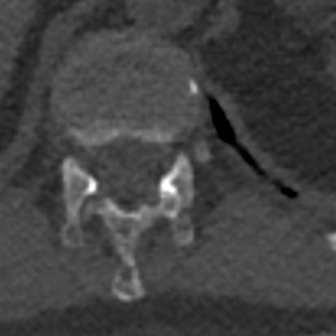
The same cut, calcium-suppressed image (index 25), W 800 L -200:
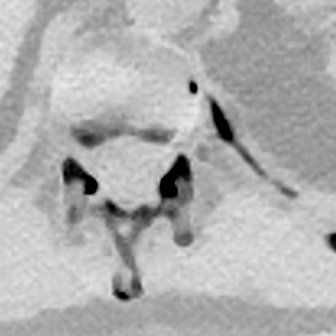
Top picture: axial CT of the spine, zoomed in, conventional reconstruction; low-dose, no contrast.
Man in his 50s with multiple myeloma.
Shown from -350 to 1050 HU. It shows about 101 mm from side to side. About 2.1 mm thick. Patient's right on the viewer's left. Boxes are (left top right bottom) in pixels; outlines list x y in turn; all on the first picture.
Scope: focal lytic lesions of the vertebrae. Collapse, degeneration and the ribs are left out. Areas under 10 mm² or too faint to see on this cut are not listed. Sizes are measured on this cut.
Region: thoracic spine.
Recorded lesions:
No lytic lesion was outlined on this cut.